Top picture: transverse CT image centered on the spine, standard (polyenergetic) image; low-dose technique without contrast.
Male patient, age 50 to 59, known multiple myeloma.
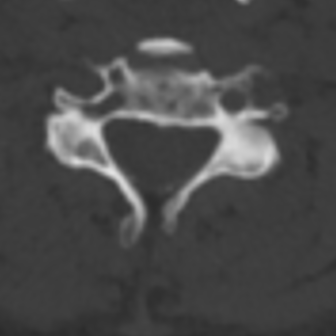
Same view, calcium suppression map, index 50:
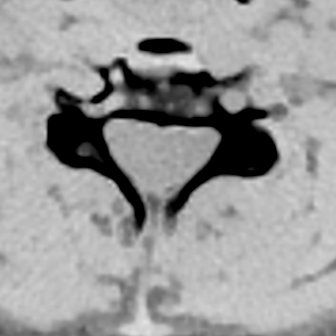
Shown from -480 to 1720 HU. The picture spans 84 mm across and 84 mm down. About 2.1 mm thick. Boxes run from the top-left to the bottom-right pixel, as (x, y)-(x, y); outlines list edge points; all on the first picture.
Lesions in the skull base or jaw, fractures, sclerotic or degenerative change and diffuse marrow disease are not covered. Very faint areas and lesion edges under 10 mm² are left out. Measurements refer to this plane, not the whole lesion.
Region: cervical spine.
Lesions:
0.7 x 0.4 cm focal lytic lesion, at (97, 92)-(123, 113).